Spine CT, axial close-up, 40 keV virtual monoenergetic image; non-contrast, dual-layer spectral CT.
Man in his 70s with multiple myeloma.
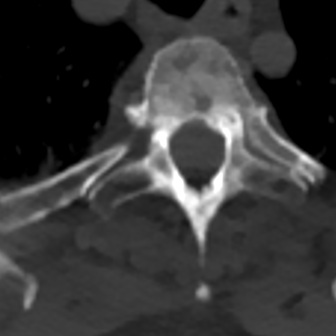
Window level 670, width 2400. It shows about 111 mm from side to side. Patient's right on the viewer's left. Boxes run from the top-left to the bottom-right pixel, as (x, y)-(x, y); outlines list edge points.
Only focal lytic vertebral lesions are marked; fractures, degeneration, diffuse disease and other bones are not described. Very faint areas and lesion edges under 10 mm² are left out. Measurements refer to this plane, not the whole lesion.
Region: thoracic spine.
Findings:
- Focal osteolytic lesion, 0.7 x 0.5 cm, at (172, 54)-(192, 68).
- Focal osteolytic lesion, 0.6 x 0.5 cm, at (193, 96)-(209, 112).